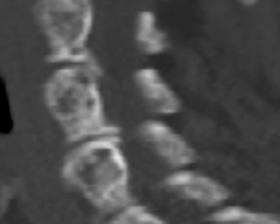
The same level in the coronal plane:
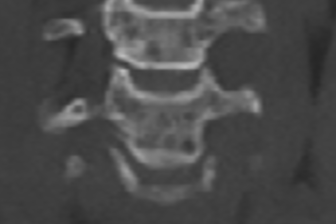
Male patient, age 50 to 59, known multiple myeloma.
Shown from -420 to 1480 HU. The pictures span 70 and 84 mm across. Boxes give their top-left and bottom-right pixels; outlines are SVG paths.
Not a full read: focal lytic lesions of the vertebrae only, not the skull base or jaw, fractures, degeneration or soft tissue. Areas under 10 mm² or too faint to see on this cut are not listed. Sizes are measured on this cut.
Two enlarged CT reformats of a vertebra, sagittal then coronal, standard (polyenergetic) image; low-dose, no contrast.
Region: cervical spine.
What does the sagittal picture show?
[{"label": "focal osteolytic lesion", "size": "0.5 x 0.3 cm", "location": "x1=60 y1=91 x2=71 y2=111"}]
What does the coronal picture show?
[{"label": "focal osteolytic lesion", "size": "partly visible", "location": "x1=200 y1=0 x2=214 y2=21"},
{"label": "focal osteolytic lesion", "size": "0.7 x 0.4 cm", "location": "outline M115 91H122L139 106L134 111H123L113 99Z"}]
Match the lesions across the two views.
Sagittal x1=60 y1=91 x2=71 y2=111 matches coronal x1=113 y1=91 x2=139 y2=111; AP 3 mm, transverse 7 mm, craniocaudal 5 mm.